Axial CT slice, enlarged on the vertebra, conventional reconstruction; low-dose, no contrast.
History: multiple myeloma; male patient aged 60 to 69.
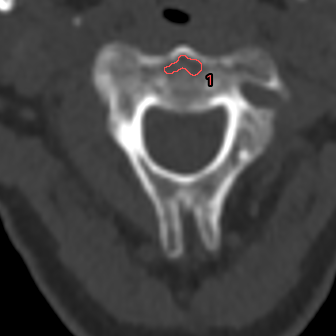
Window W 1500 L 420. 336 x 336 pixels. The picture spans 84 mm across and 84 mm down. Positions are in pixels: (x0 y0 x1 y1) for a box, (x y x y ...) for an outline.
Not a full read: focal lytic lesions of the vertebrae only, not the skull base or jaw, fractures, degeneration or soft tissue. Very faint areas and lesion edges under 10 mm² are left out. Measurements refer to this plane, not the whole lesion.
This is C2.
The vertebra's cross-section is at (91 44 284 256).
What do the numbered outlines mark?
1. Focal osteolytic lesion, 9 mm, outline (181 56 197 61 200 69 193 74 182 66 167 72 165 68 176 63).